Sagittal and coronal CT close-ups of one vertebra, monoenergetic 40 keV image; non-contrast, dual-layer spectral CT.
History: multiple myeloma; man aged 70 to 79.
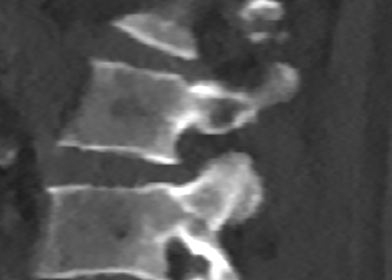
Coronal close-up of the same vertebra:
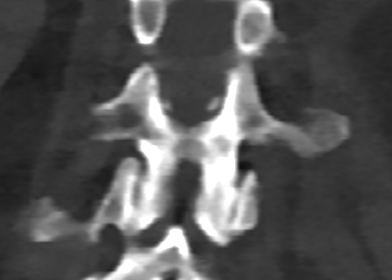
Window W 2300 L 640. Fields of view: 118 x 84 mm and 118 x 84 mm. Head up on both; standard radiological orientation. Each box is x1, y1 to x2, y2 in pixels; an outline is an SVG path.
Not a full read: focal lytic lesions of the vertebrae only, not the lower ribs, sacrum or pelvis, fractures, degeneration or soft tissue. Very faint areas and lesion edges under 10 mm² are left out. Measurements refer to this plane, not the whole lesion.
Lumbar spine.
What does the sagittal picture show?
- 9 x 7 mm focal lytic lesion, at x1=213 y1=100 x2=238 y2=123.
- 6 x 4 mm focal lytic lesion, at x1=109 y1=225 x2=127 y2=239.
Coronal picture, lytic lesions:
9 x 7 mm focal lytic lesion, at x1=111 y1=104 x2=139 y2=128.
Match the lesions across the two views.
The lesion at x1=213 y1=100 x2=238 y2=123 (sagittal) is the one at x1=111 y1=104 x2=139 y2=128 (coronal): 8 mm front to back, 8 mm side to side, 7 mm tall.